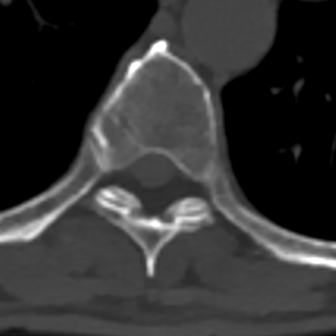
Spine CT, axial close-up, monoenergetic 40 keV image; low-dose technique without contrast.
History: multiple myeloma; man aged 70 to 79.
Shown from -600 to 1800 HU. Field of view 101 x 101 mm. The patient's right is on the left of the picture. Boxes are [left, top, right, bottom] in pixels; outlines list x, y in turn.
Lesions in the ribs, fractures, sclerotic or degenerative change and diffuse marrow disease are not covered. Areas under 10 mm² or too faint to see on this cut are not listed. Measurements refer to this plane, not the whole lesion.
The slice lies in the thoracic spine.
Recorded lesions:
No focal lytic lesion is marked on this image.